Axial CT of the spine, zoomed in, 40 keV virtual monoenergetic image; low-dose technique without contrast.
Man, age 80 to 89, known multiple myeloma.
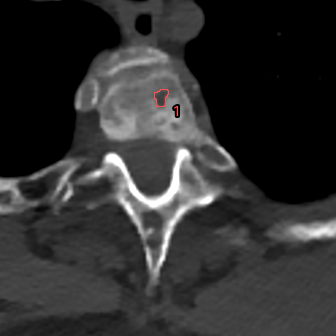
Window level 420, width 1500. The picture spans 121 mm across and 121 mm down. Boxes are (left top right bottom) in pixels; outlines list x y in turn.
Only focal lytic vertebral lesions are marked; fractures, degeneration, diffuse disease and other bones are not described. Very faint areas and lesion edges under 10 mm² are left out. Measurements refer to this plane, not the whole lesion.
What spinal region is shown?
Region: thoracic spine.
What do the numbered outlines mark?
1. Lytic lesion, 6 mm, at (155 90 167 105).